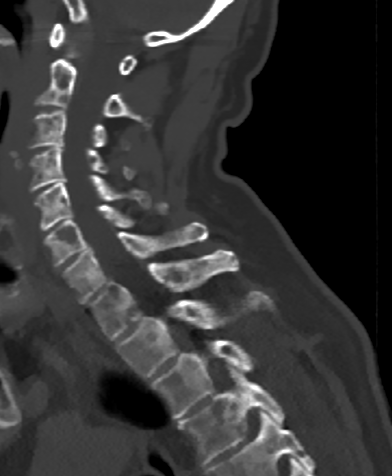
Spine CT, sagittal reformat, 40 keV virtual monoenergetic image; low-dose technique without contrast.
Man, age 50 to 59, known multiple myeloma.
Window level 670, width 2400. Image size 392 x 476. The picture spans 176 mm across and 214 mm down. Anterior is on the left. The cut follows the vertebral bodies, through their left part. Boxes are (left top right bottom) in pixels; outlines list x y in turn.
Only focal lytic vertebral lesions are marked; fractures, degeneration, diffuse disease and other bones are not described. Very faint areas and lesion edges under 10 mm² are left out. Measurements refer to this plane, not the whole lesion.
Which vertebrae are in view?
Levels shown: C1 to T6.
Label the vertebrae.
C1: (50 23 136 75)
C2: (37 59 127 116)
C3: (30 110 105 147)
C4: (30 147 133 190)
C5: (35 176 149 229)
C6: (45 205 164 266)
C7: (63 223 207 303)
T1: (91 250 238 339)
T2: (117 295 270 376)
T3: (152 340 251 418)
T4: (178 373 283 463)
T5: (206 413 314 475)
T6: (291 459 313 475)
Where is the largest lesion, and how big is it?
Focal osteolytic lesion, 1.4 x 0.9 cm, outline (173 373 177 373 181 377 182 385 188 392 187 399 176 401 176 394 178 392 163 384 163 380).
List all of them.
Focal osteolytic lesion, 0.6 x 0.3 cm, at (59 75 66 88).
Focal osteolytic lesion, 0.9 x 0.7 cm, at (57 227 75 243).
Focal osteolytic lesion, 0.6 x 0.4 cm, at (109 285 118 298).
Focal osteolytic lesion, 0.5 x 0.2 cm, at (147 335 157 340).
Focal osteolytic lesion, 1.4 x 0.9 cm, outline (173 373 177 373 181 377 182 385 188 392 187 399 176 401 176 394 178 392 163 384 163 380).
Focal osteolytic lesion, 0.6 x 0.4 cm, at (206 437 216 449).
Focal osteolytic lesion, 1.2 x 0.6 cm, at (211 400 224 425).